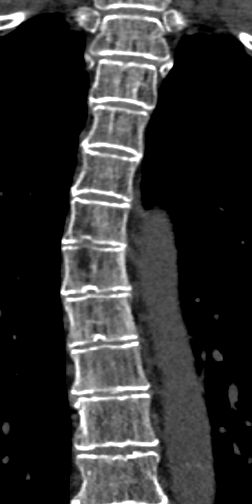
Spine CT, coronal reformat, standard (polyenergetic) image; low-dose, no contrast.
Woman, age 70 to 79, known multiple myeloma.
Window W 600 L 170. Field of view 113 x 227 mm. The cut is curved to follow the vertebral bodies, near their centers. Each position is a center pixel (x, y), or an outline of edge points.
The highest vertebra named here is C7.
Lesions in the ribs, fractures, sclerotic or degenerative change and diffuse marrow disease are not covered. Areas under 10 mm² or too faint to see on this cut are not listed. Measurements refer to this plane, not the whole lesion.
Levels shown: C7 to T10.
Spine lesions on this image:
Focal lytic lesion, 8 x 6 mm, at center (144, 94). 7 x 2 mm focal lytic lesion, at center (133, 130). Focal lytic lesion, 9 x 5 mm, at center (86, 179). Focal lytic lesion, 9 x 4 mm, at center (83, 227). Focal lytic lesion, 12 x 7 mm, at center (82, 260). 4 x 3 mm focal lytic lesion, at center (94, 328). 6 x 3 mm focal lytic lesion, at center (136, 472).
Total: seven focal lytic lesions. The largest measures 12 x 7 mm.